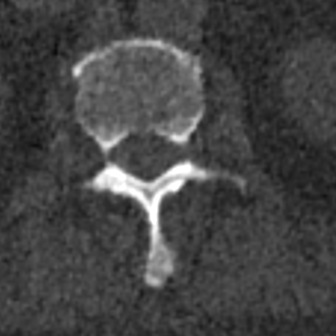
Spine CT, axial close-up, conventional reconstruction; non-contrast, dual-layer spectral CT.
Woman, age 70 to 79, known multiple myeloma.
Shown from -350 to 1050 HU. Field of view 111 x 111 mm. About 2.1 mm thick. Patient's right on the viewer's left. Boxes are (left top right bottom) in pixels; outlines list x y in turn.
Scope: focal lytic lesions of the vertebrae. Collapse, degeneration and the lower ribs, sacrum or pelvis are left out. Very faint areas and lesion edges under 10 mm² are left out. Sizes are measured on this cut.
Lumbar spine.
This is L1.
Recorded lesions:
No lytic lesion was outlined on this cut.